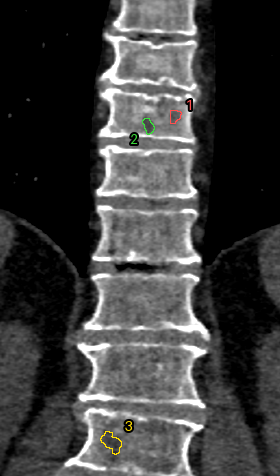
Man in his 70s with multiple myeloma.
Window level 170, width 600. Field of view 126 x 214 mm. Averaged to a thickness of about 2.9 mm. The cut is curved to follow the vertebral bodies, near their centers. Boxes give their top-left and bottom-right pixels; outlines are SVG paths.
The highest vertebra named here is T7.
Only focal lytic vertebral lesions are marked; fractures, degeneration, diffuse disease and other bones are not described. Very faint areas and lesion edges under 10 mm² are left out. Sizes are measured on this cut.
Spine CT, coronal reformat, conventional image; low-dose, no contrast.
The image shows T7 to L2.
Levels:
T7: x1=113 y1=0 x2=196 y2=33; T8: x1=102 y1=37 x2=196 y2=89; T9: x1=99 y1=88 x2=194 y2=142; T10: x1=97 y1=146 x2=196 y2=197; T11: x1=93 y1=205 x2=200 y2=263; T12: x1=84 y1=272 x2=207 y2=337; L1: x1=78 y1=343 x2=205 y2=406; L2: x1=65 y1=409 x2=202 y2=475
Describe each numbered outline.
1. 0.6 x 0.4 cm lytic lesion, at x1=171 y1=111 x2=180 y2=122.
2. 0.7 x 0.4 cm lytic lesion, at x1=143 y1=119 x2=153 y2=133.
3. 1.0 x 0.6 cm lytic lesion, at x1=101 y1=432 x2=120 y2=453.